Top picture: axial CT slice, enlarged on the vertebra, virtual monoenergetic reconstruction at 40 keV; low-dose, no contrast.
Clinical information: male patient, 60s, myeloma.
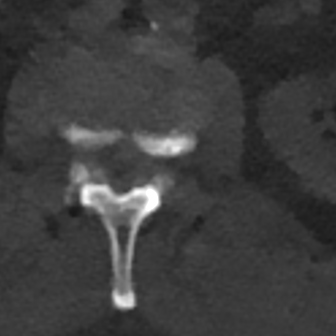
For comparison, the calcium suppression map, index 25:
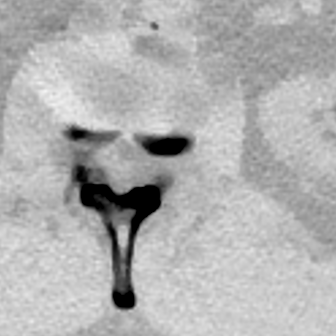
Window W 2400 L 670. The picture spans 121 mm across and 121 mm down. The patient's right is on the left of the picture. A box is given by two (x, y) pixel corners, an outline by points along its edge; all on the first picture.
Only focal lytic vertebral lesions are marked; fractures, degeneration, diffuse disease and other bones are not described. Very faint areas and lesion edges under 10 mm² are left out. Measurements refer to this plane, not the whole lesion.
The slice lies in the lumbar spine.
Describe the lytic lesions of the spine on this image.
Focal lytic lesion, 8 x 3 mm, at (118, 225)-(127, 246).